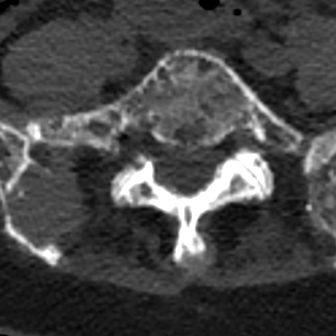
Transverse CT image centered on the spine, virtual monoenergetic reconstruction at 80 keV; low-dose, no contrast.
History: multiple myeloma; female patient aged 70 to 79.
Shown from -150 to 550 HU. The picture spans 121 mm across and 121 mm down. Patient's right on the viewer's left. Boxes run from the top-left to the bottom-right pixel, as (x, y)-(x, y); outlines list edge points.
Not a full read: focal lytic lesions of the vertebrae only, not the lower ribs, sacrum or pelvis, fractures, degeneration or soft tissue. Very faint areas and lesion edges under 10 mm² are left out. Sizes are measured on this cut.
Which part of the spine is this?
The slice lies in the lumbar spine.
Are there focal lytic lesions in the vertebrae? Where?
- Focal lytic lesion, 6 by 4 mm, seen as 2 separate areas, of which the first was measured, (198, 59)-(213, 71) and (157, 69)-(167, 79).